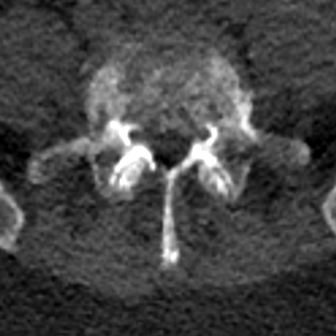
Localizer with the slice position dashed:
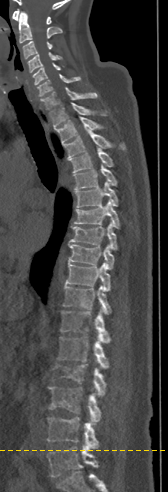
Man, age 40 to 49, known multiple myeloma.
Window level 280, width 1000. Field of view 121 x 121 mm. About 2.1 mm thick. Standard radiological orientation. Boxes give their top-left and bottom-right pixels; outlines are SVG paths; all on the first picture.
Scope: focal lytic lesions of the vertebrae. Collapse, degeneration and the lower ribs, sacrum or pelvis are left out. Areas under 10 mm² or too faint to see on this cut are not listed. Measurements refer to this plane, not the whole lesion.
First image: spine CT, axial close-up, standard (polyenergetic) image; unenhanced low-dose dual-energy scan.
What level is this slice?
The slice cuts parts of L4 and L5.
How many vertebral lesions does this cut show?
Three lytic lesions.
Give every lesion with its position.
- 0.5 x 0.3 cm lytic lesion, at x1=179 y1=108 x2=186 y2=119.
- 0.5 x 0.3 cm lytic lesion, at x1=209 y1=105 x2=219 y2=118.
- 1.3 x 0.7 cm lytic lesion, outline M228 141H232L233 147L237 151H245L254 146L260 151L256 158H236L229 161L224 153Z; mean about -20 HU.